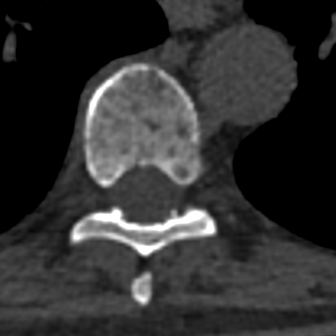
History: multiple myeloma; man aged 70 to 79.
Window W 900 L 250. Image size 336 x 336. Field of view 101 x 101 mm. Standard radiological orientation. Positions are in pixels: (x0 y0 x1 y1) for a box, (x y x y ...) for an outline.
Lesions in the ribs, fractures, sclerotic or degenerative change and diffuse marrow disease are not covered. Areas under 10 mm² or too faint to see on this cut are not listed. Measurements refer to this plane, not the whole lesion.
Axial CT slice, enlarged on the vertebra, standard (polyenergetic) image; non-contrast, dual-layer spectral CT.
Region: thoracic spine.
Levels in the slice: T6 and T7.
Vertebra: (70 64 215 255).
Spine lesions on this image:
- Focal lytic lesion, 0.7 x 0.4 cm, at (145 71 163 92).
- Focal lytic lesion, 0.5 x 0.3 cm, at (145 119 160 131).